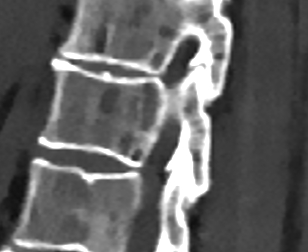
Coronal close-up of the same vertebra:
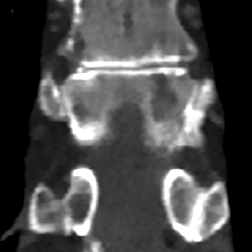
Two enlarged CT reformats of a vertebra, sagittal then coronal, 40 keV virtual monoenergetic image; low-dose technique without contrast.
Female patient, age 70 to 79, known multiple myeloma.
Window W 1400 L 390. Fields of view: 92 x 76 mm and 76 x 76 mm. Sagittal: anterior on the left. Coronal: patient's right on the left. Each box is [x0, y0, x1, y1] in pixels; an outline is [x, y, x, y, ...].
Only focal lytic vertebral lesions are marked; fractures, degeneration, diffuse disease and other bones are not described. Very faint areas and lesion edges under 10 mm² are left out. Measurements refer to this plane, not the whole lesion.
Thoracic spine.
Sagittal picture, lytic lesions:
[{"label": "lytic lesion", "size": "9 by 4 mm", "location": "[93, 24, 106, 52]"},
{"label": "lytic lesion", "size": "9 by 6 mm", "location": "outline [109, 86, 119, 89, 118, 109, 105, 114, 99, 109, 99, 104, 104, 90]"},
{"label": "lytic lesion", "size": "6 by 3 mm", "location": "[119, 135, 131, 152]"},
{"label": "lytic lesion", "size": "14 by 4 mm", "location": "outline [146, 83, 152, 85, 155, 90, 155, 113, 152, 124, 144, 128, 143, 86]"}]
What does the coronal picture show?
[{"label": "lytic lesion", "size": "8 by 4 mm", "location": "[72, 32, 84, 57]"},
{"label": "lytic lesion", "size": "14 by 8 mm", "location": "outline [154, 74, 163, 74, 169, 81, 169, 88, 177, 97, 176, 103, 163, 111, 161, 119, 153, 115, 151, 104, 156, 87, 153, 81]"},
{"label": "lytic lesion", "size": "7 by 5 mm", "location": "outline [77, 196, 86, 200, 86, 214, 78, 219, 71, 214, 71, 202]"}]
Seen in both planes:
The lesion at [143, 83, 155, 128] (sagittal) is the one at [151, 74, 177, 119] (coronal): 4 mm front to back, 8 mm side to side, 14 mm tall.